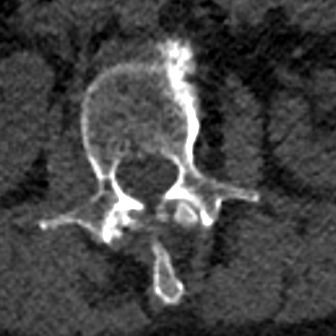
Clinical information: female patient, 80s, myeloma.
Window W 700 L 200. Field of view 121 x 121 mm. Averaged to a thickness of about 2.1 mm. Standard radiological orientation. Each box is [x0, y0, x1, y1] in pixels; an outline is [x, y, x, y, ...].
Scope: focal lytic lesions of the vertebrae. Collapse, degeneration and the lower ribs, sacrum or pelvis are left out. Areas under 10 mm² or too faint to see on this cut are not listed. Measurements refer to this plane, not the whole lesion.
Axial CT slice, enlarged on the vertebra, conventional reconstruction; non-contrast, dual-layer spectral CT.
Region: lumbar spine.
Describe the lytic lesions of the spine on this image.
- 8 x 5 mm focal lytic lesion, at [162, 114, 181, 134].